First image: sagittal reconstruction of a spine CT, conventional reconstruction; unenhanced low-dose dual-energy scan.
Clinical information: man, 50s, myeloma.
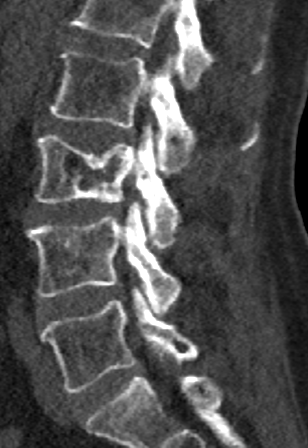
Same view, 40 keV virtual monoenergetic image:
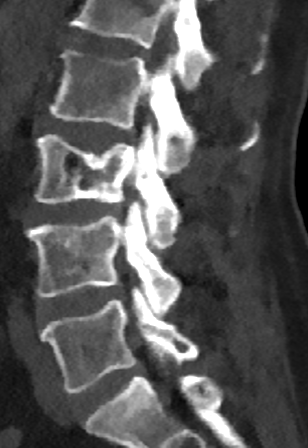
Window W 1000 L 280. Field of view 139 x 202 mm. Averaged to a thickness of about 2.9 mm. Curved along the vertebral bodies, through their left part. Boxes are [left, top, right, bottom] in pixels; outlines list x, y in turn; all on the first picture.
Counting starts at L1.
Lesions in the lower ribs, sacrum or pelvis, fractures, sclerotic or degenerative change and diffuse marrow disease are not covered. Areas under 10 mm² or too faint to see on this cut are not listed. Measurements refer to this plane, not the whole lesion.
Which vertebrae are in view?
Levels shown: L1 to L5.
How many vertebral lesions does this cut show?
Two focal lytic lesions.
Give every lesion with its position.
Partly shown focal lytic lesion, at [130, 0, 154, 16]; mean about 10 HU.
2.6 x 1.6 cm focal lytic lesion, outline [71, 152, 91, 170, 102, 173, 107, 171, 111, 163, 110, 159, 115, 156, 119, 160, 114, 164, 117, 169, 113, 173, 113, 178, 99, 179, 95, 184, 86, 188, 80, 188, 80, 180, 82, 177, 78, 175, 71, 180, 70, 185, 67, 185, 68, 173, 64, 169, 64, 161]; mean about 30 HU.